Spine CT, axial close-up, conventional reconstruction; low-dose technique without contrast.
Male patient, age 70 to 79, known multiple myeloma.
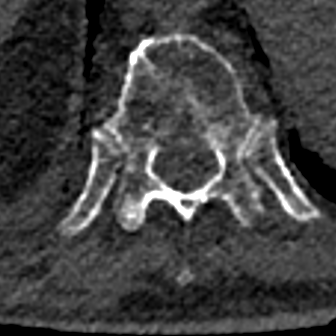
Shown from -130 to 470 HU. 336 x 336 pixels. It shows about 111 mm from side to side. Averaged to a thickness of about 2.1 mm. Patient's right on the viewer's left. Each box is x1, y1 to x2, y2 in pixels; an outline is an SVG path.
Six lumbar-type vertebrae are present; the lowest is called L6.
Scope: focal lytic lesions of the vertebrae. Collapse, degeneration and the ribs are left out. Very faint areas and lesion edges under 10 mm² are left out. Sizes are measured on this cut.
Region: thoracic spine.
Spine lesions on this image:
22 by 14 mm osteolytic lesion, in 2 parts (size of the first), outline M140 76L144 77L145 83L151 88L143 90L142 95L152 102H164L166 95L170 92L171 109L165 113L155 127L150 118L144 122L141 126L144 136L135 137L131 134L125 136L119 133V127L127 122L128 103L136 97V82Z and x1=148 y1=46 x2=171 y2=66. Osteolytic lesion, 6 by 4 mm, at x1=178 y1=111 x2=192 y2=128. Osteolytic lesion, 12 by 10 mm, at x1=190 y1=58 x2=224 y2=88.
In all, three osteolytic lesions on this image. Largest: 22 by 14 mm.